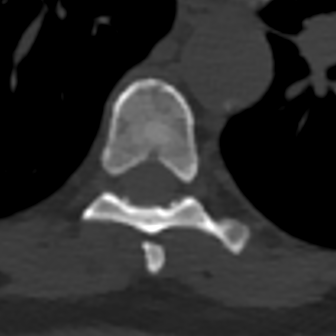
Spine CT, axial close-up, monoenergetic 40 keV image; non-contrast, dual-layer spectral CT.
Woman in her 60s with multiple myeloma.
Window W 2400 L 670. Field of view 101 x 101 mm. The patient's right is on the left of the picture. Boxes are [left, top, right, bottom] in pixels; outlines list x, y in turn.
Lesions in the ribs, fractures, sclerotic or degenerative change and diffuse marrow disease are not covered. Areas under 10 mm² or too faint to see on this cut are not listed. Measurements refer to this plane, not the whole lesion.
Thoracic spine.
Lesions:
No focal lytic lesion is marked on this image.